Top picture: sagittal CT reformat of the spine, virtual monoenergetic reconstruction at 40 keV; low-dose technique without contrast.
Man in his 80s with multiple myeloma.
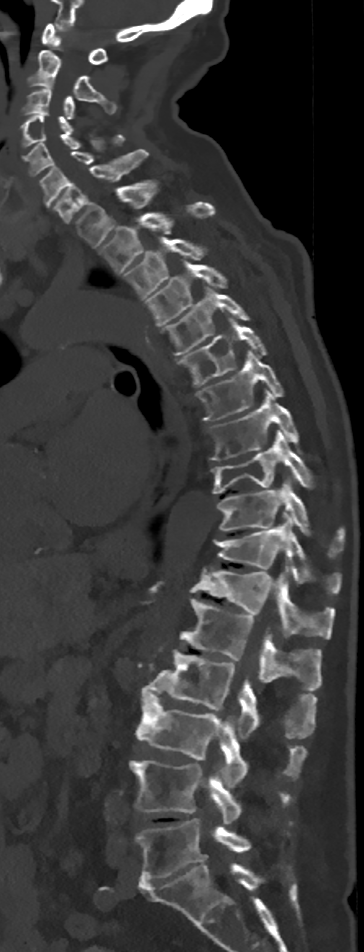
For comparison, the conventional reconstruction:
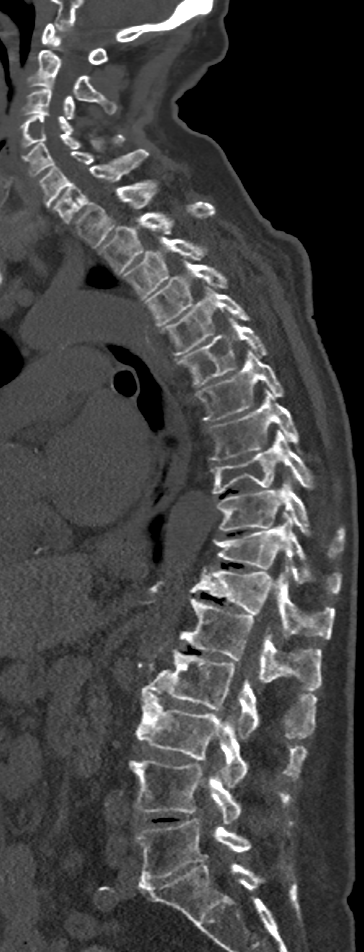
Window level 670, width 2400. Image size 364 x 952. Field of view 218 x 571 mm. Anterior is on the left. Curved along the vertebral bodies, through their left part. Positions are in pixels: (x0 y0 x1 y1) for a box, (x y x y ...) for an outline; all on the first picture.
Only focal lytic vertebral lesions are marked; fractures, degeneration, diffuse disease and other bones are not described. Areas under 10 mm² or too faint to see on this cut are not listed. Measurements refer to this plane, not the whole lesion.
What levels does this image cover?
Vertebrae in view: C1 to L5.
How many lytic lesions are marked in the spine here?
20 osteolytic lesions.
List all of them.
Osteolytic lesion, 12 x 9 mm, at (29 119 43 139).
Osteolytic lesion, 6 x 5 mm, seen as 2 separate areas, of which the first was measured, (71 190 79 200) and (62 203 69 211).
Osteolytic lesion, 8 x 4 mm, at (80 222 87 234).
Osteolytic lesion, 5 x 3 mm, at (90 212 97 216).
Osteolytic lesion, 6 x 4 mm, at (117 255 126 261).
Osteolytic lesion, 7 x 4 mm, at (136 278 145 286).
Osteolytic lesion, 8 x 5 mm, at (149 259 156 271).
Osteolytic lesion, 8 x 4 mm, at (158 295 167 305).
Osteolytic lesion, 10 x 6 mm, at (177 323 188 337).
Osteolytic lesion, 12 x 9 mm, at (199 358 214 376).
Osteolytic lesion, 11 x 9 mm, at (210 340 227 355).
Osteolytic lesion, 8 x 3 mm, at (204 394 211 405).
Osteolytic lesion, 17 x 9 mm, at (215 388 239 410).
Osteolytic lesion, 9 x 7 mm, at (228 439 240 453).
Osteolytic lesion, 26 x 11 mm, outline (255 462 257 462 261 466 263 473 261 479 255 477 248 472 244 472 232 478 226 483 222 483 222 473 224 470 242 468).
Osteolytic lesion, 5 x 3 mm, at (245 497 252 502).
Osteolytic lesion, 6 x 3 mm, at (202 625 212 630).
Osteolytic lesion, 12 x 10 mm, at (181 665 199 684).
Osteolytic lesion, 20 x 9 mm, at (154 770 170 802).
Osteolytic lesion, 19 x 8 mm, at (152 835 165 866).